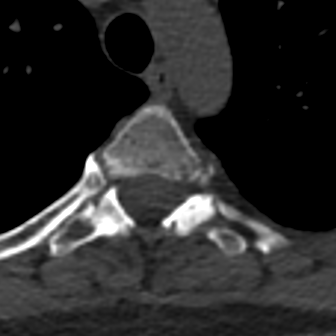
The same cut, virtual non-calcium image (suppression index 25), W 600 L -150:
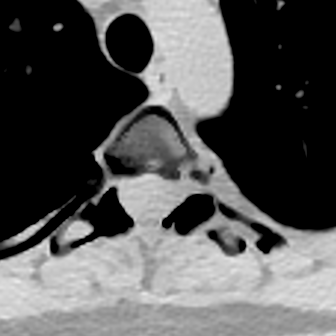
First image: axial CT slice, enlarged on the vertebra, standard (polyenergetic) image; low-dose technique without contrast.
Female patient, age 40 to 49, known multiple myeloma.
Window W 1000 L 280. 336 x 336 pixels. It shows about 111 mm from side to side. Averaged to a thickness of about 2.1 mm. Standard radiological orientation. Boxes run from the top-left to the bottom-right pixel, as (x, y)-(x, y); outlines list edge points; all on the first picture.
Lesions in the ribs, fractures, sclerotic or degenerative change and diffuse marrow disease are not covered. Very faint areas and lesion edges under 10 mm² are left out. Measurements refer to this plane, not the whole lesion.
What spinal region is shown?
The slice lies in the thoracic spine.
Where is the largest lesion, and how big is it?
No focal lytic lesion is marked on this image.